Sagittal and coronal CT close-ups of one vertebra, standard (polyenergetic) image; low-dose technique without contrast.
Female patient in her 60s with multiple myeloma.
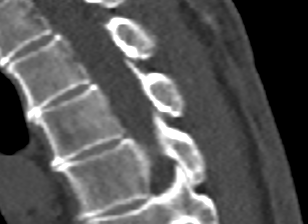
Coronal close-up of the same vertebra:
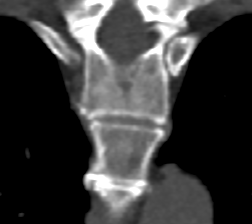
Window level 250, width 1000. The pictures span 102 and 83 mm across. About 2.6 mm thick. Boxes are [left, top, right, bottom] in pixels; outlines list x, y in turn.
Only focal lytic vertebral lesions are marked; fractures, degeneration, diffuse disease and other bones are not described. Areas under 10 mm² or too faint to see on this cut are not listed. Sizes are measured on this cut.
Region: thoracic spine.
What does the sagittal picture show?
No lytic lesion was outlined on this cut.
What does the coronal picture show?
No lytic lesion was outlined on this cut.